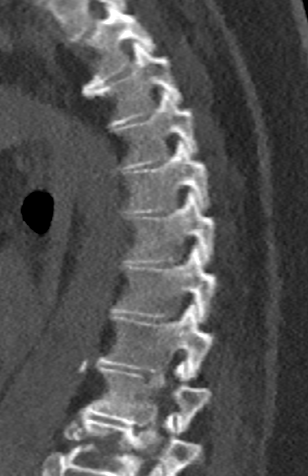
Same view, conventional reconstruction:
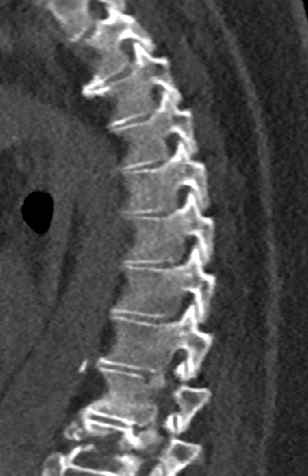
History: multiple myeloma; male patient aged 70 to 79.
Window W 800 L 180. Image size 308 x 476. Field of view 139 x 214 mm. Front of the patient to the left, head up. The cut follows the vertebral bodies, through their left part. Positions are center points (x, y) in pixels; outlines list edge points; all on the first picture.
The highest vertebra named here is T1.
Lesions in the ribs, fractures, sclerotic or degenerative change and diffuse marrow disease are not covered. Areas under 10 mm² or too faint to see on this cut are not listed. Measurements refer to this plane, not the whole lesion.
First image: sagittal CT reformat of the spine, 120 keV virtual monoenergetic image; unenhanced low-dose dual-energy scan.
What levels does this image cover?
Vertebrae in view: T1 to T11.
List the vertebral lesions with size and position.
- 24 x 18 mm lytic lesion, in 2 parts (size of the first), outline (116, 432) (120, 433) (119, 438) (115, 442) (117, 452) (111, 457) (115, 470) (111, 471) (104, 466) (90, 467) (76, 463) (79, 455) (93, 452) (97, 449) (92, 442) (85, 441) (86, 438) (97, 436) (100, 440) (106, 440) (108, 435) and center (77, 473).